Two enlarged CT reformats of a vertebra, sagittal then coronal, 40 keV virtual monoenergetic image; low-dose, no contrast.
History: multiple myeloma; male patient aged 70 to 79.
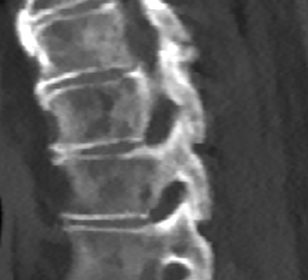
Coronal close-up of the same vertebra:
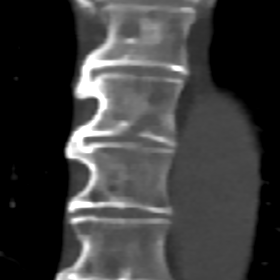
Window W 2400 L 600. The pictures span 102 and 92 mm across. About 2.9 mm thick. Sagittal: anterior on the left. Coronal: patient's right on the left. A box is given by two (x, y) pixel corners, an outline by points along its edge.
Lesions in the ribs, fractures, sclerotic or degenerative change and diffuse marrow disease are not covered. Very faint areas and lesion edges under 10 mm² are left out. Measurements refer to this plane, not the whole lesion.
The pictures show the thoracic spine.
Centered on T5. Neighbors in view: T3, T4, T6 and T7.
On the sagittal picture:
- Focal lytic lesion, partly visible, at (34, 0)-(51, 8).
- Focal lytic lesion, 8 x 5 mm, at (52, 22)-(71, 42).
- Focal lytic lesion, 16 x 8 mm, seen as 2 separate areas, of which the first was measured, outline (97, 90) (109, 95) (113, 101) (108, 113) (110, 130) (102, 132) (97, 137) (86, 137) (84, 135) (87, 127) (102, 114) (102, 103) (96, 94) and (73, 91)-(95, 111).
- Focal lytic lesion, 15 x 10 mm, outline (91, 162) (105, 165) (110, 177) (117, 176) (123, 180) (125, 192) (122, 196) (106, 202) (102, 201) (99, 189) (108, 176) (104, 174) (89, 176) (87, 167).
- Focal lytic lesion, 5 x 4 mm, at (139, 185)-(151, 201).
- Focal lytic lesion, partly visible, at (105, 253)-(122, 279).
- Focal lytic lesion, partly visible, at (140, 260)-(157, 279).
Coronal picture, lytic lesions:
Focal lytic lesion, 7 x 6 mm, at (119, 20)-(138, 37).
Focal lytic lesion, 10 x 4 mm, at (170, 26)-(183, 57).
Focal lytic lesion, 9 x 6 mm, seen as 2 separate areas, of which the first was measured, (148, 84)-(173, 104) and (131, 115)-(159, 130).
Focal lytic lesion, 5 x 4 mm, at (89, 190)-(103, 201).
Focal lytic lesion, 8 x 7 mm, at (100, 255)-(123, 277).